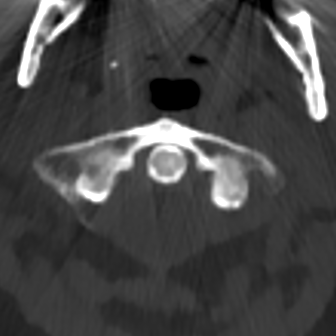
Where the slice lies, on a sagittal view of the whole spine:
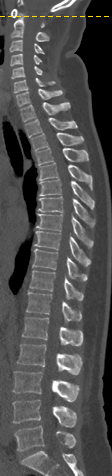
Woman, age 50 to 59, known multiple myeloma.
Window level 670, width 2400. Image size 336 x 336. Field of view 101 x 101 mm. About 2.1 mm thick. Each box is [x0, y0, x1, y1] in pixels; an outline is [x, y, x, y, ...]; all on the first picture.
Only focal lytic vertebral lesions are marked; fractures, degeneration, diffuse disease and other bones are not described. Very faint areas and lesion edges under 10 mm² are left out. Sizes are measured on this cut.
Top picture: axial CT of the spine, zoomed in, virtual monoenergetic reconstruction at 40 keV; unenhanced low-dose dual-energy scan.
The slice cuts parts of C1 and C2.
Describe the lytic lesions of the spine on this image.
No lytic lesion was outlined on this cut.